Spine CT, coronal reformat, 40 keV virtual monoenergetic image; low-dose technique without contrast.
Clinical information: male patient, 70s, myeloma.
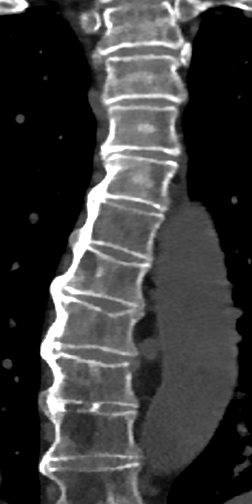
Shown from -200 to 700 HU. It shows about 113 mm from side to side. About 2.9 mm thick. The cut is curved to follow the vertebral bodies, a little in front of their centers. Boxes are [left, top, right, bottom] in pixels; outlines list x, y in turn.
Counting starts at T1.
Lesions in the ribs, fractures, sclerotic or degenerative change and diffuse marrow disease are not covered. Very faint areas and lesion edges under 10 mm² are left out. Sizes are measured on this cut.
Levels shown: T1 to T10.
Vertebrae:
T1: [97, 1, 182, 54]
T2: [102, 55, 186, 103]
T3: [101, 106, 180, 153]
T4: [91, 154, 177, 209]
T5: [81, 195, 163, 258]
T6: [52, 242, 148, 306]
T7: [42, 290, 140, 354]
T8: [42, 351, 137, 406]
T9: [42, 404, 137, 464]
T10: [40, 464, 142, 503]
Lesions:
[{"label": "focal osteolytic lesion", "size": "6 mm", "location": "[166, 29, 176, 39]"},
{"label": "focal osteolytic lesion", "size": "10 mm", "location": "[155, 112, 169, 129]"},
{"label": "focal osteolytic lesion", "size": "10 mm", "location": "[150, 165, 169, 186]"},
{"label": "focal osteolytic lesion", "size": "12 mm", "location": "[78, 251, 96, 276]"},
{"label": "focal osteolytic lesion", "size": "8 mm", "location": "[90, 321, 104, 332]"},
{"label": "focal osteolytic lesion", "size": "14 mm", "location": "[64, 380, 95, 398]"},
{"label": "focal osteolytic lesion", "size": "partly shown", "location": "in 2 parts, outline [55, 472, 64, 474, 67, 472, 97, 473, 99, 475, 98, 480, 102, 481, 106, 491, 104, 503, 100, 501, 97, 503, 70, 503, 66, 499, 66, 484, 63, 479, 54, 475] and [61, 413, 100, 453]"},
{"label": "focal osteolytic lesion", "size": "13 mm", "location": "outline [115, 471, 122, 473, 125, 483, 124, 488, 127, 491, 132, 492, 132, 494, 121, 495, 114, 493, 115, 483, 110, 475]"}]